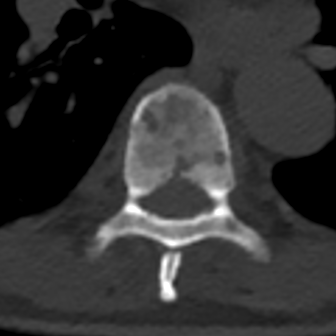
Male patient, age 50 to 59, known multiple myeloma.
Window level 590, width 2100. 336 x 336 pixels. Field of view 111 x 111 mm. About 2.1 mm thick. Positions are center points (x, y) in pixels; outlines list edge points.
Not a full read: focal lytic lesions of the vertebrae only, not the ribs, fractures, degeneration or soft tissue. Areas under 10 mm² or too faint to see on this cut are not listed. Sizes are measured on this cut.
Spine CT, axial close-up, monoenergetic 40 keV image; non-contrast, dual-layer spectral CT.
Thoracic spine.
Spine lesions on this image:
0.8 x 0.4 cm osteolytic lesion, at center (149, 120). Osteolytic lesion, 0.7 x 0.4 cm, at center (180, 167).
In all, two osteolytic lesions on this image.